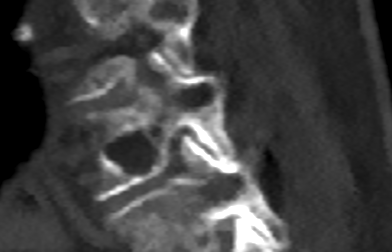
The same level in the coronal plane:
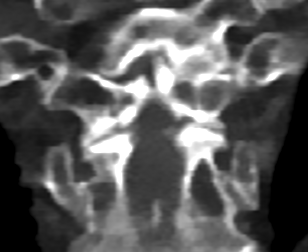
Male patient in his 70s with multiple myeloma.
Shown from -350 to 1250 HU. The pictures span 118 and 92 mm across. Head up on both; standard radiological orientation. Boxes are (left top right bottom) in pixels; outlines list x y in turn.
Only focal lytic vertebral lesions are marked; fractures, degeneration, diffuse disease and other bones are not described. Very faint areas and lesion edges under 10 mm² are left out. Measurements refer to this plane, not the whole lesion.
Sagittal and coronal CT close-ups of one vertebra, virtual monoenergetic reconstruction at 40 keV; low-dose, no contrast.
Thoracic spine.
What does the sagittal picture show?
13 mm lytic lesion, at (120 139 157 176).
8 mm lytic lesion, at (184 87 209 106).
13 mm lytic lesion, outline (205 185 219 185 229 194 207 203 202 210 193 212 191 208 194 204 203 201 198 190).
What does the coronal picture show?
7 mm lytic lesion, at (83 83 105 103).
9 mm lytic lesion, at (93 182 111 211).
16 mm lytic lesion, at (191 164 222 215).
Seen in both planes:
Sagittal (184 87 209 106) matches coronal (83 83 105 103); AP 8 mm, transverse 7 mm, craniocaudal 6 mm.
The lesion at (191 185 229 212) (sagittal) is the one at (93 182 111 211) (coronal): 12 mm front to back, 6 mm side to side, 9 mm tall.